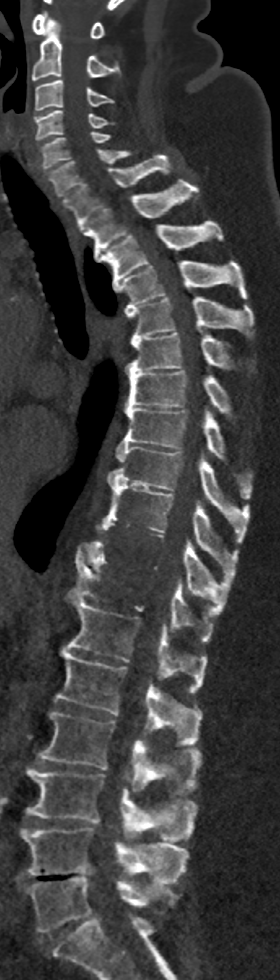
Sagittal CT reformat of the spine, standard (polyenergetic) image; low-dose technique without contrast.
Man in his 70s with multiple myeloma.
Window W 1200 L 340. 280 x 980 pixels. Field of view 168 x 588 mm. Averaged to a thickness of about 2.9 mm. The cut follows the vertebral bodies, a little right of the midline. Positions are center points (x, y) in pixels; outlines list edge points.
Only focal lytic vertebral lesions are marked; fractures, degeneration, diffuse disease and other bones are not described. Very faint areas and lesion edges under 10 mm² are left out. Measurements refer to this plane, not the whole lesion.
The image shows C1 to L5.
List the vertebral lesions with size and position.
0.7 x 0.4 cm focal lytic lesion, at center (145, 394). Focal lytic lesion, 1.8 x 1.3 cm, at center (135, 464). 2.2 x 1.6 cm focal lytic lesion, outline (128, 489) (133, 493) (136, 493) (139, 496) (141, 496) (143, 500) (150, 498) (150, 505) (147, 505) (140, 500) (136, 501) (130, 512) (131, 517) (128, 520) (120, 518) (117, 514) (120, 504) (123, 502) (123, 500) (120, 497) (123, 494) (123, 492). 5.0 x 3.3 cm focal lytic lesion, outline (108, 530) (159, 538) (158, 556) (153, 573) (148, 577) (143, 604) (118, 601) (125, 597) (107, 593) (102, 573) (108, 565) (105, 558) (110, 550) (105, 548). 1.0 x 0.6 cm focal lytic lesion, at center (109, 644). Focal lytic lesion, 1.2 x 0.5 cm, at center (122, 621). 0.6 x 0.4 cm focal lytic lesion, at center (58, 785). 0.7 x 0.4 cm focal lytic lesion, at center (75, 785).
Summary: eight focal lytic lesions. Largest: 5.0 x 3.3 cm.